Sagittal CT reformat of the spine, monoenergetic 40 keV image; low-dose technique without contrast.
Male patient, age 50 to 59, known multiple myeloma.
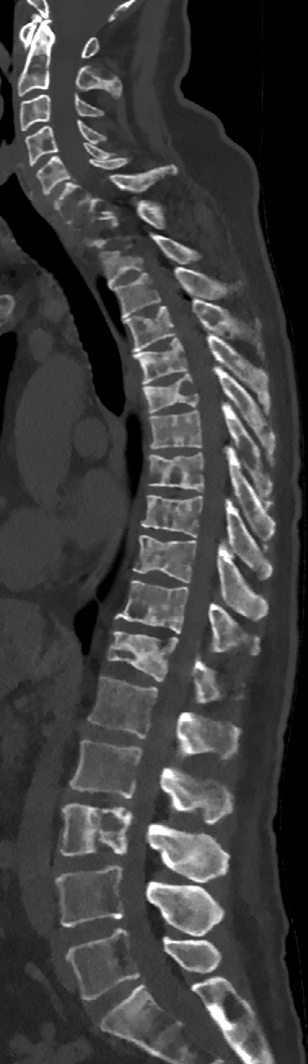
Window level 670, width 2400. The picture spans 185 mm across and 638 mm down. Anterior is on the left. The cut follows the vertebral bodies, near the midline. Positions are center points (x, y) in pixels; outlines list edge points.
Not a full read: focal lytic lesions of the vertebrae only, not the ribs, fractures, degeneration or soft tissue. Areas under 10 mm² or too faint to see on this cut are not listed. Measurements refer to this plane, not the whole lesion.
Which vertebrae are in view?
Vertebrae in view: C1 to L5.
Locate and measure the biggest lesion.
Focal osteolytic lesion, 29 mm, seen as 2 separate areas, of which the first was measured, outline (77, 188) (82, 190) (85, 196) (76, 205) (87, 206) (88, 213) (93, 213) (98, 203) (105, 205) (105, 209) (100, 211) (101, 215) (91, 216) (89, 220) (90, 224) (96, 220) (105, 223) (96, 227) (90, 233) (87, 228) (75, 227) (75, 222) (65, 219) (62, 214) (61, 206) (63, 205) (63, 201) and outline (103, 228) (108, 228) (112, 230) (114, 232) (113, 238) (115, 240) (122, 239) (126, 241) (126, 245) (123, 247) (125, 249) (134, 247) (137, 252) (136, 255) (121, 255) (120, 250) (108, 244) (112, 240) (111, 238) (103, 238) (98, 235) (98, 232).
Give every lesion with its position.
Focal osteolytic lesion, 12 mm, at center (36, 65).
Focal osteolytic lesion, 8 mm, at center (47, 144).
Focal osteolytic lesion, 6 mm, at center (47, 170).
Focal osteolytic lesion, 29 mm, seen as 2 separate areas, of which the first was measured, outline (77, 188) (82, 190) (85, 196) (76, 205) (87, 206) (88, 213) (93, 213) (98, 203) (105, 205) (105, 209) (100, 211) (101, 215) (91, 216) (89, 220) (90, 224) (96, 220) (105, 223) (96, 227) (90, 233) (87, 228) (75, 227) (75, 222) (65, 219) (62, 214) (61, 206) (63, 205) (63, 201) and outline (103, 228) (108, 228) (112, 230) (114, 232) (113, 238) (115, 240) (122, 239) (126, 241) (126, 245) (123, 247) (125, 249) (134, 247) (137, 252) (136, 255) (121, 255) (120, 250) (108, 244) (112, 240) (111, 238) (103, 238) (98, 235) (98, 232).
Focal osteolytic lesion, 9 mm, at center (150, 284).
Focal osteolytic lesion, 8 mm, seen as 2 separate areas, of which the first was measured, center (144, 338) and center (140, 325).
Focal osteolytic lesion, 12 mm, at center (170, 328).
Focal osteolytic lesion, 11 mm, seen as 2 separate areas, of which the first was measured, center (161, 363) and center (151, 372).
Focal osteolytic lesion, 13 mm, at center (188, 390).
Focal osteolytic lesion, 4 mm, at center (186, 440).
Focal osteolytic lesion, 14 mm, at center (245, 457).
Focal osteolytic lesion, 10 mm, seen as 2 separate areas, of which the first was measured, center (174, 474) and center (154, 477).
Focal osteolytic lesion, 12 mm, at center (164, 518).
Focal osteolytic lesion, 11 mm, at center (138, 610).
Focal osteolytic lesion, 15 mm, at center (122, 654).
Focal osteolytic lesion, 5 mm, at center (155, 666).
Focal osteolytic lesion, 7 mm, at center (70, 846).
Focal osteolytic lesion, 15 mm, seen as 2 separate areas, of which the first was measured, center (112, 821) and center (101, 842).
Focal osteolytic lesion, 5 mm, at center (115, 839).
Focal osteolytic lesion, 17 mm, at center (109, 898).
Focal osteolytic lesion, 17 mm, at center (120, 953).